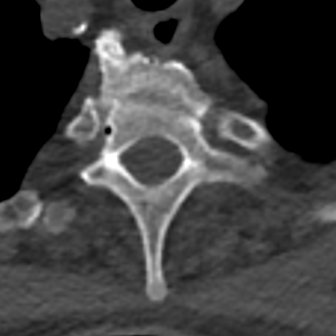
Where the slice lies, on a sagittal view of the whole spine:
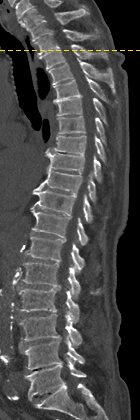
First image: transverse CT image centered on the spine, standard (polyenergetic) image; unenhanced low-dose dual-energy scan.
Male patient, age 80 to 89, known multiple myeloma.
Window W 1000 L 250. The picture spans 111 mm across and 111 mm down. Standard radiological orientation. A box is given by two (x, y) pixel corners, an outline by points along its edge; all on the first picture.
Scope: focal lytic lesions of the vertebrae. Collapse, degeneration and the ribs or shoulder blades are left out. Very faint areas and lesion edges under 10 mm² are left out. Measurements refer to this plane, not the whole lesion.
The slice cuts parts of T1, T2 and T3.
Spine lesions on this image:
No lytic lesion was outlined on this cut.